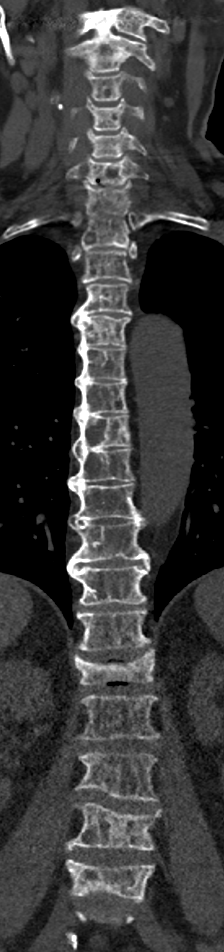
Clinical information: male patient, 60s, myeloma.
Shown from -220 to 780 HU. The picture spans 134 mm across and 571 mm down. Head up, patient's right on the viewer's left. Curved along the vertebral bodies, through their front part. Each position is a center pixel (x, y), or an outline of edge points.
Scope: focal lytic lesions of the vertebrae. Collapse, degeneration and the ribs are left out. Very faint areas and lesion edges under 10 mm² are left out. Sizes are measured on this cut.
Spine CT, coronal reformat, conventional image; low-dose technique without contrast.
The image shows C1 to L5.
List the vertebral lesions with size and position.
1.0 x 0.6 cm osteolytic lesion, at center (105, 48).
0.6 x 0.3 cm osteolytic lesion, at center (107, 93).
1.0 x 0.6 cm osteolytic lesion, at center (112, 172).
0.9 x 0.7 cm osteolytic lesion, at center (89, 237).
0.7 x 0.5 cm osteolytic lesion, at center (115, 226).
0.5 x 0.3 cm osteolytic lesion, at center (92, 271).
0.6 x 0.5 cm osteolytic lesion, in 2 parts (size of the first), center (119, 270) and center (121, 259).
0.5 x 0.3 cm osteolytic lesion, at center (118, 303).
0.8 x 0.3 cm osteolytic lesion, at center (118, 330).
1.5 x 0.9 cm osteolytic lesion, in 2 parts (size of the first), center (101, 367) and center (92, 353).
1.5 x 1.0 cm osteolytic lesion, in 2 parts (size of the first), center (97, 394) and center (108, 405).
0.6 x 0.5 cm osteolytic lesion, at center (117, 404).
1.8 x 1.1 cm osteolytic lesion, at center (95, 431).
1.1 x 0.5 cm osteolytic lesion, at center (114, 430).
1.6 x 1.1 cm osteolytic lesion, in 2 parts (size of the first), center (92, 465) and center (117, 465).
2.7 x 1.6 cm osteolytic lesion, outline (122, 488) (125, 490) (128, 513) (123, 510) (121, 514) (120, 509) (116, 509) (112, 512) (106, 509) (103, 510) (102, 508) (98, 508) (95, 503) (92, 505) (92, 511) (92, 506) (90, 504) (87, 505) (85, 502) (88, 495) (98, 490) (100, 493) (105, 490) (116, 490) (120, 495) (120, 499) (123, 500) (125, 497) (122, 493).
2.2 x 1.4 cm osteolytic lesion, at center (114, 539).
0.7 x 0.5 cm osteolytic lesion, at center (126, 639).
1.7 x 0.9 cm osteolytic lesion, in 3 parts (size of the first), center (128, 779), center (140, 774) and center (111, 759).
1.8 x 0.7 cm osteolytic lesion, in 2 parts (size of the first), center (104, 826) and center (88, 835).
0.5 x 0.3 cm osteolytic lesion, at center (131, 839).
0.8 x 0.5 cm osteolytic lesion, at center (91, 874).
1.5 x 1.0 cm osteolytic lesion, at center (122, 877).